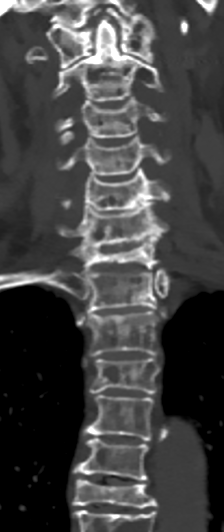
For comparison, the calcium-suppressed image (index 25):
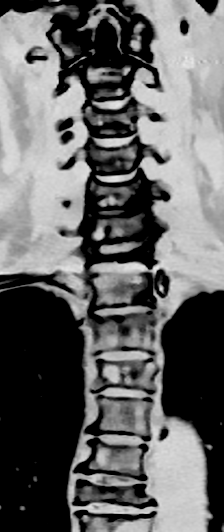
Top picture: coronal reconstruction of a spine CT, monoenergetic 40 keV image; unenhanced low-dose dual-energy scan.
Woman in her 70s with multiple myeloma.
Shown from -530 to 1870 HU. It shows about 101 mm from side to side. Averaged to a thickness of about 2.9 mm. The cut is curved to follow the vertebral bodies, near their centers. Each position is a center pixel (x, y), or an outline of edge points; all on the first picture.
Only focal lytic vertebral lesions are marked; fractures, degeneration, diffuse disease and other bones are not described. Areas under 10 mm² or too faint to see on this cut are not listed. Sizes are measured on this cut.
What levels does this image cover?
Vertebrae in view: C1 to T7.
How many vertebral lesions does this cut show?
Nine lytic lesions.
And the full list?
- 7 by 4 mm lytic lesion, at center (136, 42).
- 10 by 7 mm lytic lesion, at center (97, 75).
- 10 by 6 mm lytic lesion, in 2 parts (size of the first), center (99, 229) and center (117, 232).
- 8 by 5 mm lytic lesion, in 3 parts (size of the first), center (134, 336), center (109, 337) and center (146, 340).
- 8 by 7 mm lytic lesion, at center (111, 373).
- 8 by 4 mm lytic lesion, at center (149, 370).
- 8 by 4 mm lytic lesion, in 3 parts (size of the first), center (117, 411), center (138, 411) and center (139, 425).
- 7 by 6 mm lytic lesion, at center (103, 456).
- Partly shown lytic lesion, in 2 parts, center (131, 525) and center (99, 524).